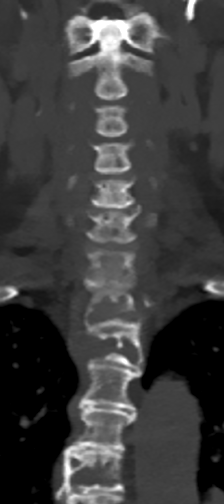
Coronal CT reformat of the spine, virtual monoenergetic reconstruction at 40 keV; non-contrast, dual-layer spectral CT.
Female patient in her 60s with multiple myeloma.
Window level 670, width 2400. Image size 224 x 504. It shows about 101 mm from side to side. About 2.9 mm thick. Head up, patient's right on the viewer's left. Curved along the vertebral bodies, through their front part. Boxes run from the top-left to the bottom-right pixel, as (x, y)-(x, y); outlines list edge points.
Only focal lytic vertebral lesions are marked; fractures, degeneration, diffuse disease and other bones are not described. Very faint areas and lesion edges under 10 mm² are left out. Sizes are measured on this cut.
Levels shown: C1 to T6.
Vertebrae:
C1: (68, 14)-(158, 51)
C2: (71, 35)-(148, 99)
C3: (96, 106)-(126, 136)
C4: (94, 143)-(130, 171)
C5: (71, 178)-(132, 207)
C6: (88, 207)-(156, 242)
C7: (85, 250)-(134, 287)
T1: (86, 290)-(139, 333)
T2: (92, 331)-(142, 370)
T3: (79, 364)-(137, 409)
T4: (72, 407)-(134, 449)
T5: (64, 450)-(121, 490)
T6: (57, 478)-(121, 503)
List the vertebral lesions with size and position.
| Finding | Size | Location |
|---|---|---|
| lytic lesion | 8 mm | (77, 27)-(90, 41) |
| lytic lesion | 22 mm | (88, 296)-(137, 321) |
| lytic lesion | 19 mm | outline (108, 338) (113, 338) (115, 340) (115, 346) (118, 349) (123, 346) (123, 339) (127, 339) (137, 350) (136, 361) (132, 362) (125, 355) (118, 352) (105, 351) (100, 342) |
| lytic lesion | 14 mm | (95, 375)-(121, 399) |
| lytic lesion | 20 mm | (70, 463)-(114, 485) |